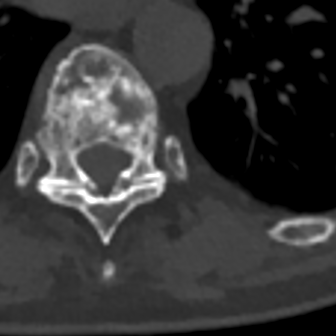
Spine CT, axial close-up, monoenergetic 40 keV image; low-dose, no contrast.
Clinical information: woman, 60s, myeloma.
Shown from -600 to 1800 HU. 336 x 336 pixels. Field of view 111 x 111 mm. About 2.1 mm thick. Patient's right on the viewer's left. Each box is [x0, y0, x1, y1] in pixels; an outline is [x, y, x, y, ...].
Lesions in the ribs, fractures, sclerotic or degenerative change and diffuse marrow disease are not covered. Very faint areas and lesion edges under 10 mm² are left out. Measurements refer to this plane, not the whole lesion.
Region: thoracic spine.
The slice cuts parts of T10 and T11.
The vertebra's cross-section is at [37, 44, 164, 188].
Lesions:
[{"label": "focal lytic lesion", "size": "0.7 x 0.4 cm", "location": "[86, 62, 105, 74]"}]